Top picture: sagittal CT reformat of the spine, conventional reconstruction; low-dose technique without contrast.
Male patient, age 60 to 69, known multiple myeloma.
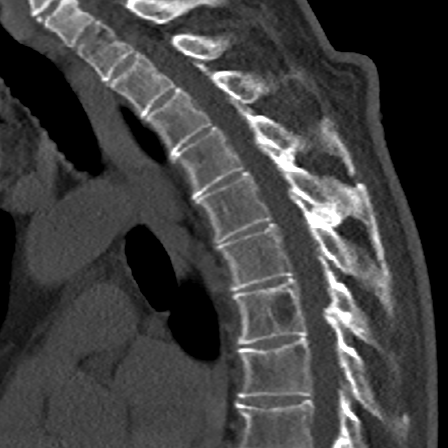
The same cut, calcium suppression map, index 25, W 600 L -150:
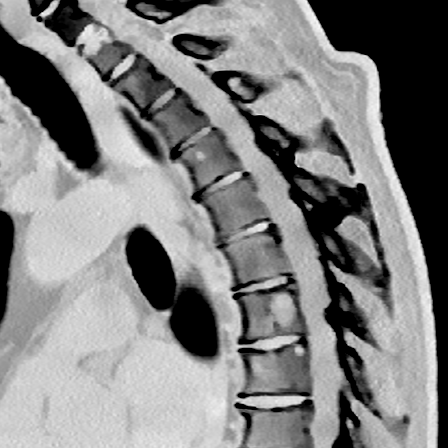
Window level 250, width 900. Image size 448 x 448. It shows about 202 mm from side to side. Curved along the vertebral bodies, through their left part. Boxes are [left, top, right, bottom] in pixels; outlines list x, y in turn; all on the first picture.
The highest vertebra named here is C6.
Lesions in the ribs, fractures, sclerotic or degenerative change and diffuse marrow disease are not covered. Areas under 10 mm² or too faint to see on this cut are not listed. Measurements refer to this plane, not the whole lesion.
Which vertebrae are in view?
The image shows C6 to T9.
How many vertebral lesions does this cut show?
Four focal lytic lesions.
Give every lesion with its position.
- 6 by 5 mm focal lytic lesion, at [97, 29, 108, 40].
- 14 by 10 mm focal lytic lesion, at [271, 294, 294, 324]; mean about 10 HU.
- 13 by 7 mm focal lytic lesion, at [251, 356, 272, 380]; mean about 40 HU.
- 5 by 4 mm focal lytic lesion, at [295, 346, 304, 355].